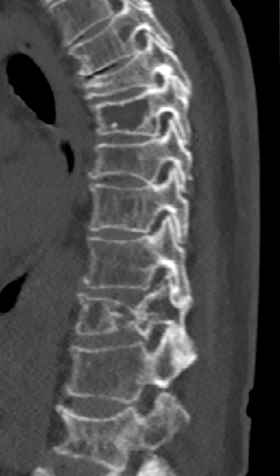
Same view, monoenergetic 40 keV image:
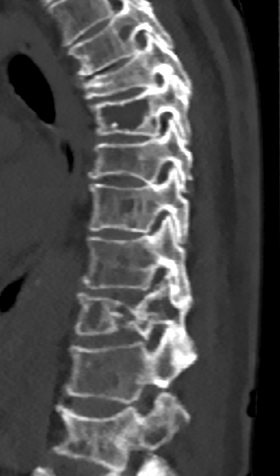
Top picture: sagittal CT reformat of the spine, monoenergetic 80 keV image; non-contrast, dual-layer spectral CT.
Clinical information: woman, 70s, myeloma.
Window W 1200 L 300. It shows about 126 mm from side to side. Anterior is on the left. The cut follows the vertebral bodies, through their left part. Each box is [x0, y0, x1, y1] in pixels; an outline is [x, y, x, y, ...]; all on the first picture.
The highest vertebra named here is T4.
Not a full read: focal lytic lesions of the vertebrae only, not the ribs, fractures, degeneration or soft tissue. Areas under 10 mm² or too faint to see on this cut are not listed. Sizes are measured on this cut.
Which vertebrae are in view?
The image shows T4 to L2.
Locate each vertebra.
T4: [49, 0, 144, 44]; T5: [69, 0, 172, 75]; T6: [86, 34, 191, 98]; T7: [93, 75, 189, 142]; T8: [90, 120, 191, 188]; T9: [90, 169, 189, 241]; T10: [84, 216, 191, 303]; T11: [75, 277, 191, 348]; T12: [66, 333, 196, 402]; L1: [54, 393, 189, 475]; L2: [33, 459, 166, 475]
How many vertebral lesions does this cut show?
Twelve focal osteolytic lesions.
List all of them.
- 8 mm focal osteolytic lesion, in 2 parts (size of the first), [60, 4, 78, 18] and [81, 14, 88, 21].
- 8 mm focal osteolytic lesion, at [119, 25, 132, 41].
- 22 mm focal osteolytic lesion, outline [138, 100, 145, 100, 148, 109, 135, 128, 119, 128, 116, 121, 106, 123, 103, 119, 101, 114, 103, 108, 108, 106, 124, 106, 125, 104].
- 14 mm focal osteolytic lesion, outline [109, 148, 117, 148, 120, 150, 132, 148, 135, 151, 135, 156, 137, 158, 135, 165, 130, 167, 123, 161, 119, 167, 110, 168, 111, 164, 106, 160, 106, 154].
- 7 mm focal osteolytic lesion, at [147, 161, 154, 176].
- 6 mm focal osteolytic lesion, at [99, 190, 107, 202].
- 8 mm focal osteolytic lesion, in 2 parts (size of the first), [121, 199, 133, 212] and [128, 218, 135, 227].
- 5 mm focal osteolytic lesion, at [119, 256, 126, 264].
- 12 mm focal osteolytic lesion, in 2 parts (size of the first), outline [95, 302, 100, 303, 102, 307, 102, 318, 95, 327, 90, 327, 86, 319, 91, 305] and [117, 306, 133, 319].
- 6 mm focal osteolytic lesion, at [90, 360, 101, 370].
- 8 mm focal osteolytic lesion, at [69, 441, 86, 452].
- 8 mm focal osteolytic lesion, at [150, 428, 165, 441].